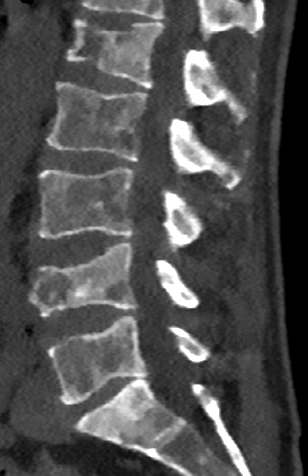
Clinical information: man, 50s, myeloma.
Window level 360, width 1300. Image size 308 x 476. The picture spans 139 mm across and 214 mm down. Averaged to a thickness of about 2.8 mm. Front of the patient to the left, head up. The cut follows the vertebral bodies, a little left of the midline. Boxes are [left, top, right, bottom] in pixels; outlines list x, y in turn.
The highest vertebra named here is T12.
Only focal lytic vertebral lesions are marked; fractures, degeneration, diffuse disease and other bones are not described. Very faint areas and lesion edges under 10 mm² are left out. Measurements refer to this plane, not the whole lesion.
Sagittal reconstruction of a spine CT, 40 keV virtual monoenergetic image; unenhanced low-dose dual-energy scan.
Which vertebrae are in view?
Levels shown: T12 to L5.
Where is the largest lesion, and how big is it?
Lytic lesion, 22 x 8 mm, outline [100, 178, 107, 178, 109, 180, 109, 186, 115, 191, 111, 197, 111, 202, 113, 204, 116, 203, 123, 211, 123, 220, 119, 222, 112, 220, 109, 210, 104, 208, 104, 203, 99, 198, 99, 194, 104, 188, 99, 182].
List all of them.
- Lytic lesion, 14 x 10 mm, seen as 2 separate areas, of which the first was measured, [77, 34, 102, 60] and [116, 35, 130, 44].
- Lytic lesion, 10 x 9 mm, seen as 2 separate areas, of which the first was measured, [114, 130, 133, 150] and [128, 117, 137, 125].
- Lytic lesion, 22 x 8 mm, outline [100, 178, 107, 178, 109, 180, 109, 186, 115, 191, 111, 197, 111, 202, 113, 204, 116, 203, 123, 211, 123, 220, 119, 222, 112, 220, 109, 210, 104, 208, 104, 203, 99, 198, 99, 194, 104, 188, 99, 182].
- Lytic lesion, 16 x 13 mm, at [38, 273, 70, 303].
- Lytic lesion, 10 x 8 mm, at [106, 280, 127, 300].
- Lytic lesion, 9 x 6 mm, at [77, 373, 92, 392].
- Lytic lesion, 12 x 9 mm, at [96, 349, 121, 371].